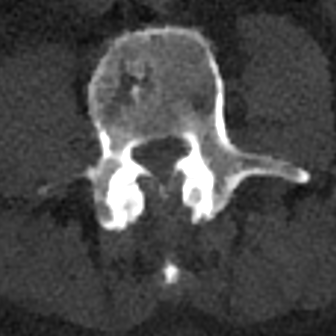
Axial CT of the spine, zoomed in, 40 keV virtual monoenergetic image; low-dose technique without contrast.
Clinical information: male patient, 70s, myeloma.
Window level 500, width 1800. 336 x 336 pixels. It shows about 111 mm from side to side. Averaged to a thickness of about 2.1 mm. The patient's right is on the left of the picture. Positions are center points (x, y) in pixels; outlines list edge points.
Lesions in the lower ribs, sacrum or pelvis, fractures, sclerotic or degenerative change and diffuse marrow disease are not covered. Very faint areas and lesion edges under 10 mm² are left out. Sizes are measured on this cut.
Region: lumbar spine.
Levels in the slice: L2 and L3.
Recorded lesions:
[{"label": "focal lytic lesion", "size": "15 by 6 mm", "location": "outline (123, 73) (133, 76) (138, 82) (129, 89) (129, 103) (126, 105) (119, 102) (116, 111) (110, 116) (106, 112) (106, 107) (117, 93)"},
{"label": "focal lytic lesion", "size": "10 by 7 mm", "location": "outline (213, 89) (214, 92) (209, 98) (211, 110) (208, 113) (195, 110) (192, 106) (192, 98) (196, 94) (201, 96) (207, 94)"}]